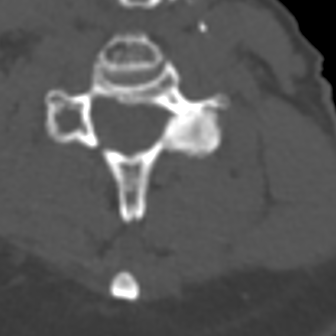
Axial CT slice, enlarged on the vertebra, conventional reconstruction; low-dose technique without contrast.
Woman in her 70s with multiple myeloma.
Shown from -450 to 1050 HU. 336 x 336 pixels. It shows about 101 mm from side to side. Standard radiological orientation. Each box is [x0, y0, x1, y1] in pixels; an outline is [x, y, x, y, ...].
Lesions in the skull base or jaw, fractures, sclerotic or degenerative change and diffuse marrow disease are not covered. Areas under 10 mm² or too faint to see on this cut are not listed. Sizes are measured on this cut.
The slice lies in the cervical spine.
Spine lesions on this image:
6 by 5 mm focal lytic lesion, at [61, 110, 76, 128].